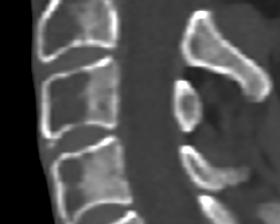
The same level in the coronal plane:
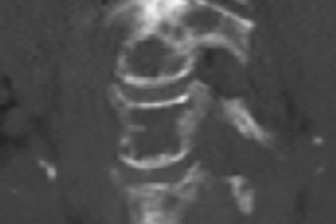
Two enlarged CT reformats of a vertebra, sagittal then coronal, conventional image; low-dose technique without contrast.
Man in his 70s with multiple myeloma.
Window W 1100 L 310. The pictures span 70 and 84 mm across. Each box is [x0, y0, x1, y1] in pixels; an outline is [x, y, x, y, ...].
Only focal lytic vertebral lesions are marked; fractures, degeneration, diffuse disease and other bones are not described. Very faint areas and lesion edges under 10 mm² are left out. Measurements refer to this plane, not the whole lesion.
The pictures show the cervical spine.
Centered on C3. Neighbors in view: C2, C4 and C5.
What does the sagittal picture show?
[{"label": "focal lytic lesion", "size": "partly shown", "location": "[46, 0, 78, 51]", "density": "about 50 HU inside"},
{"label": "focal lytic lesion", "size": "16 x 9 mm", "location": "[50, 74, 88, 129]", "density": "about 60 HU inside"},
{"label": "focal lytic lesion", "size": "13 x 5 mm", "location": "[62, 160, 84, 212]", "density": "about 70 HU inside"}]
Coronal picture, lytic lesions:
[{"label": "focal lytic lesion", "size": "11 x 9 mm", "location": "in 2 parts (size of the first), [130, 36, 167, 76] and [188, 7, 218, 30]", "density": "about 50 HU inside"},
{"label": "focal lytic lesion", "size": "19 x 12 mm", "location": "[126, 103, 187, 157]", "density": "about 60 HU inside"}]
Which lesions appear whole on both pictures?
Sagittal [50, 74, 88, 129] matches coronal [126, 103, 187, 157]; AP 10 mm, transverse 15 mm, craniocaudal 14 mm.